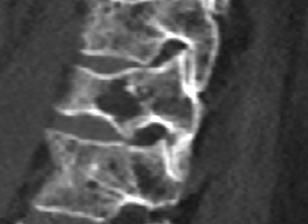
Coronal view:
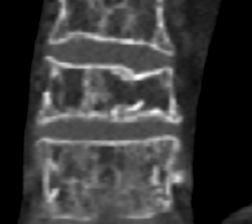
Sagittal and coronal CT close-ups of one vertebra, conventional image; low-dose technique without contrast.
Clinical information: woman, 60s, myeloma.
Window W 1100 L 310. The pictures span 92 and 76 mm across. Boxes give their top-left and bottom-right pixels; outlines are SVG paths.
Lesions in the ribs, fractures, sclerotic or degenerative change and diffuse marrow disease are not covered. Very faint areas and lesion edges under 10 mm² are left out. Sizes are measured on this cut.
The pictures show the thoracic spine.
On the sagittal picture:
1.0 x 0.8 cm focal osteolytic lesion, at x1=118 y1=4 x2=148 y2=32; mean about 60 HU. Focal osteolytic lesion, 1.4 x 1.1 cm, at x1=96 y1=80 x2=142 y2=120; mean about -10 HU. Focal osteolytic lesion, 0.7 x 0.4 cm, at x1=137 y1=168 x2=152 y2=190.
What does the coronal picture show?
Focal osteolytic lesion, partly shown, in 3 parts, x1=130 y1=0 x2=155 y2=39, x1=69 y1=0 x2=97 y2=31 and x1=108 y1=15 x2=121 y2=35; mean about 10 HU. 2.1 x 1.0 cm focal osteolytic lesion, in 2 parts (size of the first), x1=104 y1=73 x2=168 y2=109 and x1=49 y1=68 x2=84 y2=109; mean about -20 HU. Focal osteolytic lesion, 0.5 x 0.3 cm, in 2 parts (size of the first), x1=98 y1=146 x2=113 y2=160 and x1=56 y1=186 x2=67 y2=202. Focal osteolytic lesion, 0.6 x 0.3 cm, at x1=143 y1=159 x2=155 y2=176.